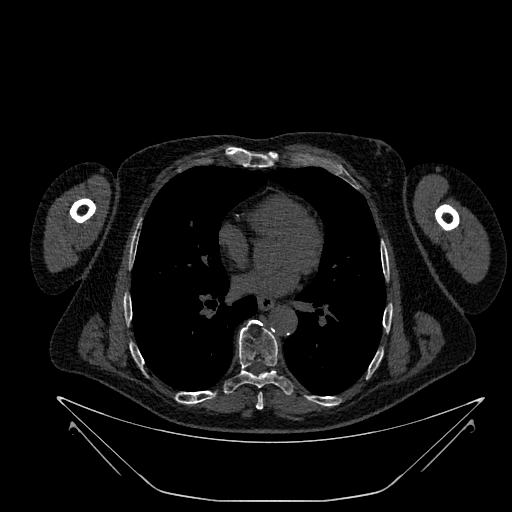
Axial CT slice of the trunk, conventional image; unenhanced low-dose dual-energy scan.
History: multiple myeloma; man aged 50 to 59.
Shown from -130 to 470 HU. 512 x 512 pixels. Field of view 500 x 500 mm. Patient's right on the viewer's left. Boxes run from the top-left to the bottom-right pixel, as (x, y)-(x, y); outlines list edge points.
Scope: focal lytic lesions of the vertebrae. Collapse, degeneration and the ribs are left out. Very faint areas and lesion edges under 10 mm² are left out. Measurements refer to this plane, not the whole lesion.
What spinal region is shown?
Region: thoracic spine.
Vertebra: (224, 320)-(292, 394).
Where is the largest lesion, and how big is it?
Lytic lesion, 15 x 13 mm, seen as 2 separate areas, of which the first was measured, (248, 324)-(262, 337) and (245, 338)-(253, 343).
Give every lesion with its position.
- Lytic lesion, 15 x 13 mm, seen as 2 separate areas, of which the first was measured, (248, 324)-(262, 337) and (245, 338)-(253, 343).
- Lytic lesion, 5 x 3 mm, at (246, 359)-(250, 361).
- Lytic lesion, 11 x 6 mm, at (254, 354)-(264, 360).